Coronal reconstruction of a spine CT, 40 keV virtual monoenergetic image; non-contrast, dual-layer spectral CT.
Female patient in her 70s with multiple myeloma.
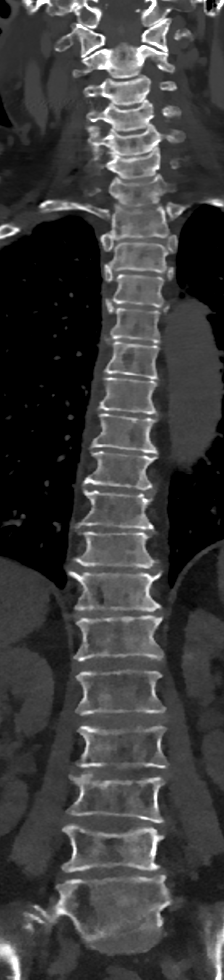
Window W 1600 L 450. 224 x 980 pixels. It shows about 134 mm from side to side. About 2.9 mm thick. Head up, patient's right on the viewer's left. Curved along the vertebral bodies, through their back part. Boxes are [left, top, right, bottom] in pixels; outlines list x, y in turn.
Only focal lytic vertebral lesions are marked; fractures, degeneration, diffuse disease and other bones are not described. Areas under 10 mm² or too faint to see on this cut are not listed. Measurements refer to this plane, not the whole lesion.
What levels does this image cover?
The image shows C1 to L5.
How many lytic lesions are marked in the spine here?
Ten focal osteolytic lesions.
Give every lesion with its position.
- 8 mm focal osteolytic lesion, at [115, 221, 121, 233].
- 6 mm focal osteolytic lesion, at [134, 323, 143, 332].
- 8 mm focal osteolytic lesion, at [123, 353, 133, 364].
- 6 mm focal osteolytic lesion, at [129, 432, 136, 441].
- 9 mm focal osteolytic lesion, at [96, 498, 107, 510].
- 12 mm focal osteolytic lesion, at [95, 586, 103, 604].
- 14 mm focal osteolytic lesion, at [139, 784, 153, 806].
- 13 mm focal osteolytic lesion, at [75, 833, 91, 853].
- 11 mm focal osteolytic lesion, at [103, 839, 121, 854].
- 23 mm focal osteolytic lesion, outline [81, 885, 86, 885, 88, 887, 88, 902, 93, 907, 93, 914, 89, 915, 85, 922, 82, 922, 75, 915, 75, 910, 80, 904, 76, 901, 76, 891].